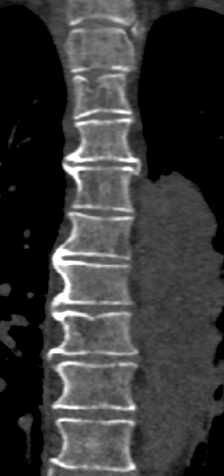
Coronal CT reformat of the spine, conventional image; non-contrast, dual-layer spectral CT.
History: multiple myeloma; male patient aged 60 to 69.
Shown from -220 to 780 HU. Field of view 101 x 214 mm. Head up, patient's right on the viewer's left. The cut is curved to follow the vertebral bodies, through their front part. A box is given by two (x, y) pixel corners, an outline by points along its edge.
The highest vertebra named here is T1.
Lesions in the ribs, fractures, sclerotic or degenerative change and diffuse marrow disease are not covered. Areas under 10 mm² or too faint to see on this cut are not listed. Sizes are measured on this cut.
Vertebrae in view: T1 to T10.
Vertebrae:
T1: (65, 0)-(134, 24)
T2: (67, 28)-(135, 71)
T3: (72, 74)-(131, 118)
T4: (67, 118)-(139, 163)
T5: (65, 165)-(138, 211)
T6: (54, 212)-(133, 258)
T7: (52, 258)-(131, 305)
T8: (47, 310)-(137, 356)
T9: (52, 361)-(137, 410)
T10: (50, 418)-(135, 471)
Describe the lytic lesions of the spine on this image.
| Label | Size on this cut | Position |
|---|---|---|
| osteolytic lesion | 0.7 x 0.6 cm | (72, 1)-(85, 14) |
| osteolytic lesion | 0.6 x 0.3 cm | (119, 8)-(131, 15) |
| osteolytic lesion | 0.6 x 0.4 cm | (73, 36)-(81, 49) |
| osteolytic lesion | 0.7 x 0.4 cm | (116, 37)-(126, 51) |
| osteolytic lesion | 0.6 x 0.5 cm | (85, 77)-(98, 88) |
| osteolytic lesion | 1.5 x 0.9 cm | outline (102, 88) (105, 91) (105, 97) (107, 99) (113, 98) (113, 94) (115, 93) (118, 95) (118, 100) (110, 107) (95, 104) (89, 108) (89, 99) (97, 99) |
| osteolytic lesion | 1.3 x 0.6 cm | (86, 173)-(98, 201) |
| osteolytic lesion | 0.9 x 0.6 cm | (114, 234)-(126, 254) |
| osteolytic lesion | 0.4 x 0.3 cm | (120, 269)-(127, 276) |
| osteolytic lesion | 1.4 x 1.2 cm | outline (78, 317) (85, 321) (103, 321) (105, 327) (94, 335) (96, 340) (91, 344) (85, 342) (86, 340) (82, 334) (78, 332) (75, 326) (75, 319) |
| osteolytic lesion | 0.5 x 0.3 cm | (88, 393)-(98, 400) |
| osteolytic lesion | 0.6 x 0.5 cm | (100, 368)-(112, 378) |
| osteolytic lesion | 0.9 x 0.5 cm | (108, 393)-(126, 405) |
| osteolytic lesion | 1.1 x 0.6 cm | (106, 447)-(124, 465) |
| osteolytic lesion | 0.6 x 0.5 cm | (112, 426)-(122, 436) |